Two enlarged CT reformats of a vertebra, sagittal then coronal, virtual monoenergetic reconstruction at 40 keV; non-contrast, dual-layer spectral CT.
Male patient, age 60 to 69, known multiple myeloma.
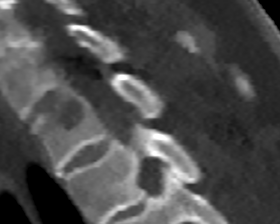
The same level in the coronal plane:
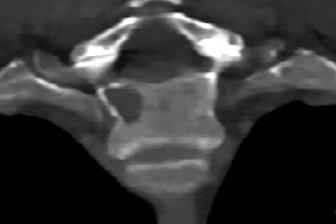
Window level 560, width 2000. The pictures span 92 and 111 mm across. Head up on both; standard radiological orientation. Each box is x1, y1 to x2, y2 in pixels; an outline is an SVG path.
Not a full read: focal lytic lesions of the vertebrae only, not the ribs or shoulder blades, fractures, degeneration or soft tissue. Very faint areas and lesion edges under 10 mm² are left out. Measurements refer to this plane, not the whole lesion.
Region: cervical and thoracic spine.
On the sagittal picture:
Focal osteolytic lesion, 12 x 9 mm, outline M68 100H74L81 105V118L72 128L66 130L52 123L50 113L60 110L59 104Z.
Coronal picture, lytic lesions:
15 x 10 mm focal osteolytic lesion, outline M123 87L132 89L142 97L139 118L130 122H123L116 107L105 96L106 89Z.
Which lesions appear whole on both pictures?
Sagittal x1=50 y1=100 x2=81 y2=130 matches coronal x1=105 y1=87 x2=142 y2=122.